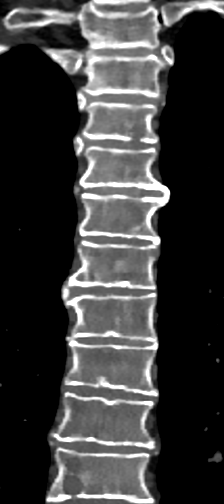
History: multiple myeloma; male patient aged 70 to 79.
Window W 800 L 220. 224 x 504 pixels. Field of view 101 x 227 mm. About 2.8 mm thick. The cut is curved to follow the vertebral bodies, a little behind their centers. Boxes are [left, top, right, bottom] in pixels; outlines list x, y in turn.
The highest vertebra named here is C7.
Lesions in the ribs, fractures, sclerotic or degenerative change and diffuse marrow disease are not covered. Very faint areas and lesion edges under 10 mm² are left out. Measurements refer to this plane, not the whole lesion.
Coronal CT reformat of the spine, 40 keV virtual monoenergetic image; non-contrast, dual-layer spectral CT.
The image shows C7 to T10.
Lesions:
0.7 x 0.5 cm focal osteolytic lesion, at [132, 126, 145, 138].
1.0 x 0.9 cm focal osteolytic lesion, at [63, 475, 83, 494].